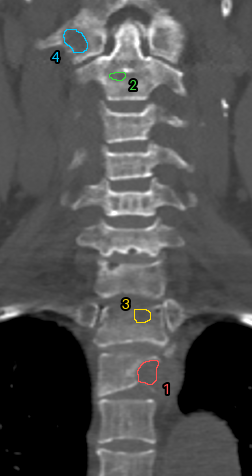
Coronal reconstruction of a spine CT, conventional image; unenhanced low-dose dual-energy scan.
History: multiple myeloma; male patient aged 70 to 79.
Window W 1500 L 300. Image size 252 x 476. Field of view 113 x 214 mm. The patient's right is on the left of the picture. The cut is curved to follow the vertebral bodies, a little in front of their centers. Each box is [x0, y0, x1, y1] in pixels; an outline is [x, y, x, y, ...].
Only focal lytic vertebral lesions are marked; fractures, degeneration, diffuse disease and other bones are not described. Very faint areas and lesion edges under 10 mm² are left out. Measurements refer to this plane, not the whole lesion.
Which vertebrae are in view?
Levels shown: C1 to T4.
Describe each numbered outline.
1. Focal lytic lesion, 1.2 x 0.8 cm, at [138, 361, 157, 383].
2. Focal lytic lesion, 0.7 x 0.3 cm, at [110, 73, 124, 79].
3. Focal lytic lesion, 0.8 x 0.5 cm, at [135, 310, 149, 321].
4. Focal lytic lesion, 1.2 x 0.8 cm, at [64, 30, 86, 51].